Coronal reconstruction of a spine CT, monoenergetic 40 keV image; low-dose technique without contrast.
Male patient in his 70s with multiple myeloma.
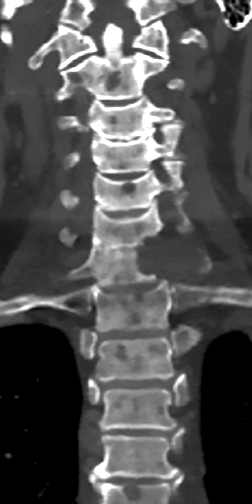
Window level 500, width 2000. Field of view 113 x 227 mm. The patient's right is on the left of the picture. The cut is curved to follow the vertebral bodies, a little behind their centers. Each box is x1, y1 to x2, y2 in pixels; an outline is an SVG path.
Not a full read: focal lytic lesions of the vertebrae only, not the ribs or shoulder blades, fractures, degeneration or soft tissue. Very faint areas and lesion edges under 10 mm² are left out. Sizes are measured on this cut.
Levels shown: C1 to T5.
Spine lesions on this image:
- 7 mm lytic lesion, at x1=69 y1=73 x2=83 y2=81.
- 10 mm lytic lesion, at x1=106 y1=72 x2=120 y2=90.
- 7 mm lytic lesion, at x1=110 y1=116 x2=116 y2=130.
- 8 mm lytic lesion, at x1=121 y1=183 x2=135 y2=194.
- 6 mm lytic lesion, at x1=130 y1=224 x2=142 y2=235.
- 20 mm lytic lesion, at x1=137 y1=233 x2=169 y2=274.
- 5 mm lytic lesion, at x1=132 y1=313 x2=140 y2=322.
- 7 mm lytic lesion, at x1=117 y1=345 x2=125 y2=359.
- 9 mm lytic lesion, at x1=123 y1=485 x2=140 y2=500.